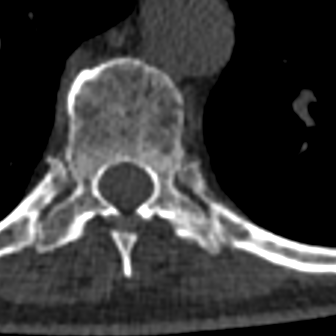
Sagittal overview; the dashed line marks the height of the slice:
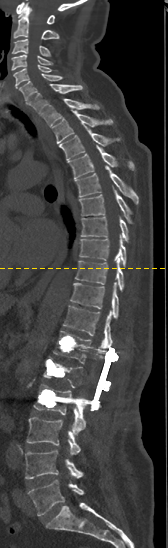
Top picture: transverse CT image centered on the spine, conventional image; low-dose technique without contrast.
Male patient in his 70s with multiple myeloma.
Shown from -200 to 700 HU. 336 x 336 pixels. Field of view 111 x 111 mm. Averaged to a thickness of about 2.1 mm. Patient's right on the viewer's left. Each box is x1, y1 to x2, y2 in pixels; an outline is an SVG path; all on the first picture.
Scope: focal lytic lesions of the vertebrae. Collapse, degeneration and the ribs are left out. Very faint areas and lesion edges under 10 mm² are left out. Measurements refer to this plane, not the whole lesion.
The slice cuts parts of T8 and T9.
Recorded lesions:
5 x 4 mm focal lytic lesion, at x1=160 y1=114 x2=174 y2=127.